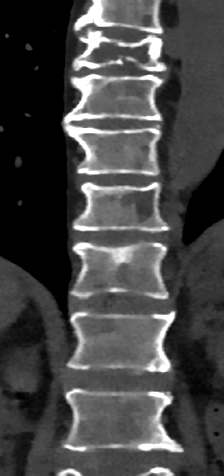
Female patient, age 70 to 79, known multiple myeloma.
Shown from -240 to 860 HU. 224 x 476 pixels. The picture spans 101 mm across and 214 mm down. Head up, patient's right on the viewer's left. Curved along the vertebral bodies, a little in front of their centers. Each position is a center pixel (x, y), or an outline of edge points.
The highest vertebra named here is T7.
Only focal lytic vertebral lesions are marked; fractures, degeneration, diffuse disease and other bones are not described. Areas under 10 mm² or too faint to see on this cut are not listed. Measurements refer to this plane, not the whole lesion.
Coronal CT reformat of the spine, virtual monoenergetic reconstruction at 40 keV; low-dose technique without contrast.
The image shows T7 to L3.
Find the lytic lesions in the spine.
6 x 4 mm focal osteolytic lesion, at center (145, 20). 29 x 10 mm focal osteolytic lesion, at center (116, 54). Focal osteolytic lesion, 10 x 8 mm, at center (135, 89). 4 x 3 mm focal osteolytic lesion, at center (146, 148). Focal osteolytic lesion, 15 x 13 mm, at center (137, 205). Focal osteolytic lesion, partly shown, at center (124, 471).
In all, six focal osteolytic lesions on this image.